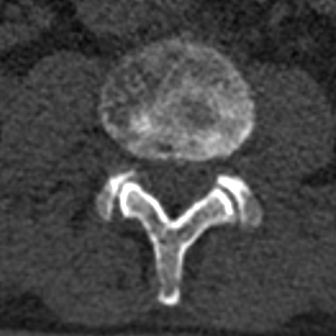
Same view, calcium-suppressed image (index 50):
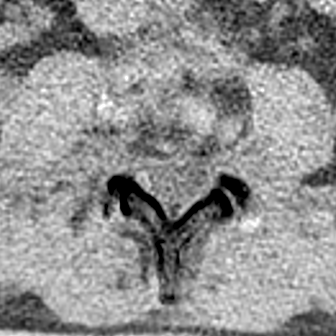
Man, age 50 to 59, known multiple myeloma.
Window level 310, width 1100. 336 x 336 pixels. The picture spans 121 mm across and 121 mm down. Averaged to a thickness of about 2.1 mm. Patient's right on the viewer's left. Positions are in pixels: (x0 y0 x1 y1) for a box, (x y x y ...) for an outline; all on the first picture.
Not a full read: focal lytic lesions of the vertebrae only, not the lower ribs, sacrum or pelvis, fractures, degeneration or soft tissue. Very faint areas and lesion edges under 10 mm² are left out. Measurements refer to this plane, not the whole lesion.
First image: transverse CT image centered on the spine, standard (polyenergetic) image; unenhanced low-dose dual-energy scan.
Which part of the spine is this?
Lumbar spine.
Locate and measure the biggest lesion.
- Focal osteolytic lesion, 25 x 16 mm, seen as 2 separate areas, of which the first was measured, outline (133 62 141 63 155 79 160 79 160 82 153 90 152 100 151 91 148 90 147 100 146 82 139 73 132 77 132 84 127 89 139 103 130 110 127 123 122 126 123 130 122 127 108 121 106 107 112 105 110 88 115 87 116 71 127 68) and (156 52 176 77); mean about 60 HU.